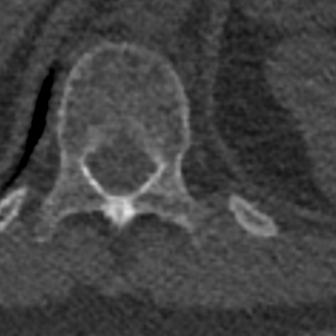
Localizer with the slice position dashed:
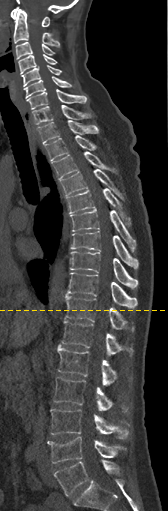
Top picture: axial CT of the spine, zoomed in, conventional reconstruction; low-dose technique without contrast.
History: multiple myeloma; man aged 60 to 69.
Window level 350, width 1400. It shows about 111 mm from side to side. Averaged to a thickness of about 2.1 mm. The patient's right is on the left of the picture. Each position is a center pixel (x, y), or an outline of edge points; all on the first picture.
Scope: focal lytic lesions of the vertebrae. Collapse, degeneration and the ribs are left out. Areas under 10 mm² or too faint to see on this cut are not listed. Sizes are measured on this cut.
This is T11.
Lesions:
- Lytic lesion, 0.7 x 0.5 cm, at center (132, 58).
- Lytic lesion, 0.5 x 0.4 cm, at center (156, 74).